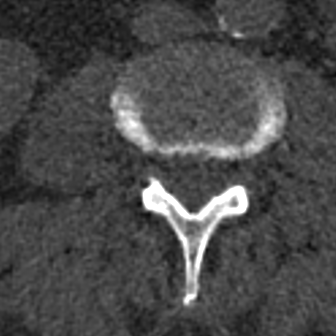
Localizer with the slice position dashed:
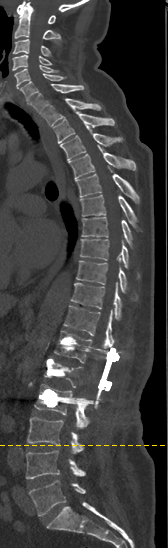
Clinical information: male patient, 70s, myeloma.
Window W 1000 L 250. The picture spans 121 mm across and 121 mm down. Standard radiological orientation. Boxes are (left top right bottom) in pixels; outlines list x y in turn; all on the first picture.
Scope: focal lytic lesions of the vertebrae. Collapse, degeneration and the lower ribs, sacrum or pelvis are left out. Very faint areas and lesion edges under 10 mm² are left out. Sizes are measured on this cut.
Top picture: spine CT, axial close-up, conventional image; non-contrast, dual-layer spectral CT.
The slice passes through L3.
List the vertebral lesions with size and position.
No focal lytic lesion is marked on this image.